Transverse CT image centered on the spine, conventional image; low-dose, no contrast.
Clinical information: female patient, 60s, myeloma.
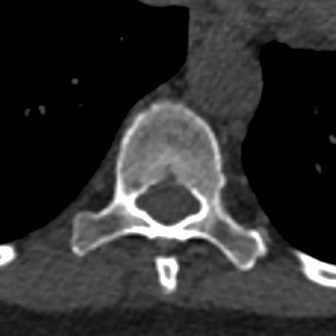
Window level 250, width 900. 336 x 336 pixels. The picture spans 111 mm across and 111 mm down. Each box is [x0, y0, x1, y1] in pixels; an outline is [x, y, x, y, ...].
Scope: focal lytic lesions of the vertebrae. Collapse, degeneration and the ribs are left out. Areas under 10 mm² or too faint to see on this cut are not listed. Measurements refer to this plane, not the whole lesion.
The slice lies in the thoracic spine.
The vertebra's cross-section is at [70, 102, 261, 270].
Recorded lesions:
No focal lytic lesion is marked on this image.